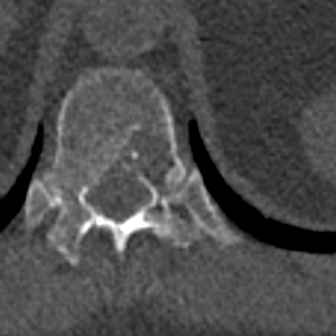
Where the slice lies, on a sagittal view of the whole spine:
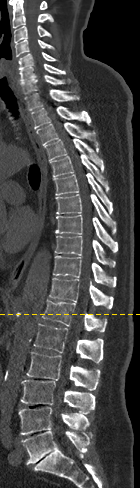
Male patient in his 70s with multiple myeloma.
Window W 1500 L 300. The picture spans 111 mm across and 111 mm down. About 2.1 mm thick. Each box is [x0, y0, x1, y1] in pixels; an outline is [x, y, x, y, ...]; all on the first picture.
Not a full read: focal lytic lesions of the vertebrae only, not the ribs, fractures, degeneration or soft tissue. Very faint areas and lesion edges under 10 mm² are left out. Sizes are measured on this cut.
Top picture: transverse CT image centered on the spine, conventional reconstruction; unenhanced low-dose dual-energy scan.
Level: T12.
T12 lies at [47, 68, 199, 264].
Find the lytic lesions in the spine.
| Finding | Size | Location |
|---|---|---|
| focal osteolytic lesion | 20 by 12 mm | [132, 130, 173, 185] |